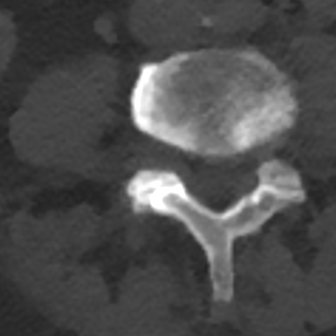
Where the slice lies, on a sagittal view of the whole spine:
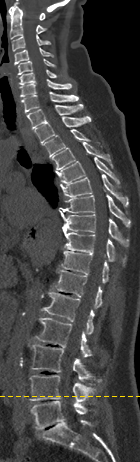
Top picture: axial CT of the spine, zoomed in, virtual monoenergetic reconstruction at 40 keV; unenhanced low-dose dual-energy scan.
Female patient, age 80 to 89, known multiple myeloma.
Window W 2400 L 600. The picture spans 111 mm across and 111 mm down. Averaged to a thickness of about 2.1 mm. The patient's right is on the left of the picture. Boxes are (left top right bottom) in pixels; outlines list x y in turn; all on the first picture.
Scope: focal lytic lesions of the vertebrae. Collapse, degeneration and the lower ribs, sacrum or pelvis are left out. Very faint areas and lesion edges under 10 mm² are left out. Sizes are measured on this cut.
The slice cuts parts of L4 and L5.
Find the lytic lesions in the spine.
No lytic lesion was outlined on this cut.